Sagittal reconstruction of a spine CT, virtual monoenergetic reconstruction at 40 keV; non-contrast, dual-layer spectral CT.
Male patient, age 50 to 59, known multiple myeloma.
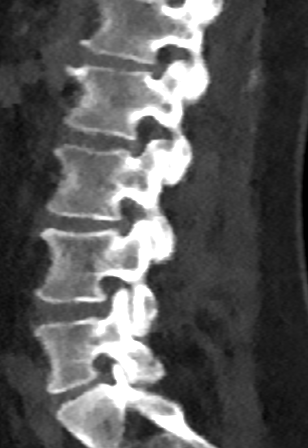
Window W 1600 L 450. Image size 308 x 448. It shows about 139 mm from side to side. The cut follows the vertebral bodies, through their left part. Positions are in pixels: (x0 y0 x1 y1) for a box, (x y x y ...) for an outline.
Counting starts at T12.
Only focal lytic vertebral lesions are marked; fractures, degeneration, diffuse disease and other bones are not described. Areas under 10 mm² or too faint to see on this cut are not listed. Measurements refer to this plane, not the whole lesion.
Vertebrae in view: T12 to L5.
Vertebrae:
T12: (201 0 222 21); L1: (82 0 209 100); L2: (64 61 191 183); L3: (47 140 172 258); L4: (36 220 157 334); L5: (34 289 163 393)
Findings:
4 x 3 mm focal lytic lesion, at (84 265 92 271).
Total: one focal lytic lesion.